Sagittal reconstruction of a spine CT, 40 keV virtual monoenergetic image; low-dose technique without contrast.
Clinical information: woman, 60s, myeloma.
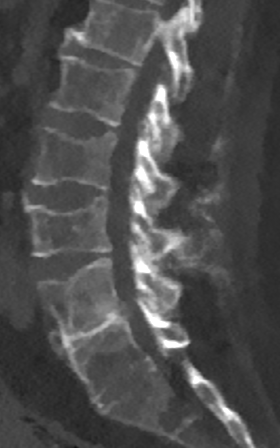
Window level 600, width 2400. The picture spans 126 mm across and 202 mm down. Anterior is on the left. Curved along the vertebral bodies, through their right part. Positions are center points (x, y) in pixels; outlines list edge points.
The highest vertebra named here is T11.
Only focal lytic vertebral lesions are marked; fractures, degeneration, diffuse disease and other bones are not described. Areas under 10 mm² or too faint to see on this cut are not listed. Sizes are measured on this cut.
The image shows T11 to L5.
Spine lesions on this image:
Osteolytic lesion, 0.4 x 0.3 cm, at center (57, 240). Osteolytic lesion, 0.9 x 0.4 cm, in 2 parts (size of the first), center (60, 309) and center (83, 300).
Total: two osteolytic lesions. The largest measures 0.9 x 0.4 cm.